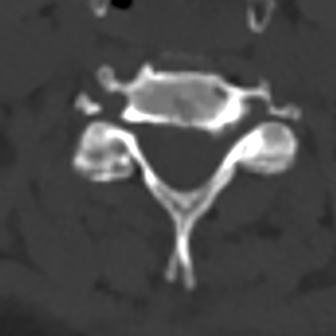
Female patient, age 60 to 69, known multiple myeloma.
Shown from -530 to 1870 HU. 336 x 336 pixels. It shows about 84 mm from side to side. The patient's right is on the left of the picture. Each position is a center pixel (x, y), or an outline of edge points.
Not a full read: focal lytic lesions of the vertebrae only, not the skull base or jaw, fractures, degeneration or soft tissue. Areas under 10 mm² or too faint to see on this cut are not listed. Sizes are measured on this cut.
Transverse CT image centered on the spine, monoenergetic 40 keV image; low-dose, no contrast.
Cervical spine.
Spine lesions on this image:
No lytic lesion was outlined on this cut.